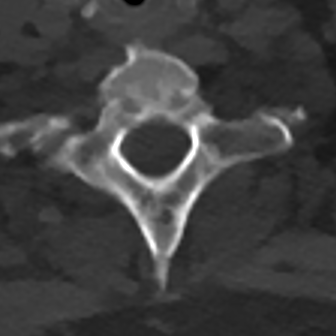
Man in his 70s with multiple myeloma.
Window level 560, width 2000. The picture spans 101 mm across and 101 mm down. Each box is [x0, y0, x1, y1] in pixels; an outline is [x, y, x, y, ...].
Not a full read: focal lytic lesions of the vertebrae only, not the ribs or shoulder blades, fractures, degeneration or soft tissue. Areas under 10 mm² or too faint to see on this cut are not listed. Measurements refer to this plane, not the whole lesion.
Spine CT, axial close-up, virtual monoenergetic reconstruction at 40 keV; non-contrast, dual-layer spectral CT.
Region: cervical and thoracic spine.
Levels in the slice: C7 and T1.
Spine lesions on this image:
| Label | Size on this cut | Position |
|---|---|---|
| osteolytic lesion | 0.8 x 0.6 cm | [209, 131, 233, 151] |